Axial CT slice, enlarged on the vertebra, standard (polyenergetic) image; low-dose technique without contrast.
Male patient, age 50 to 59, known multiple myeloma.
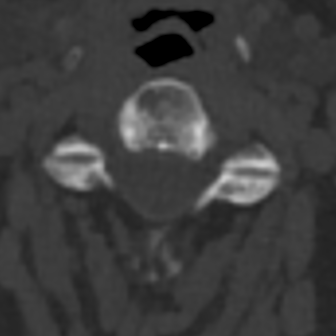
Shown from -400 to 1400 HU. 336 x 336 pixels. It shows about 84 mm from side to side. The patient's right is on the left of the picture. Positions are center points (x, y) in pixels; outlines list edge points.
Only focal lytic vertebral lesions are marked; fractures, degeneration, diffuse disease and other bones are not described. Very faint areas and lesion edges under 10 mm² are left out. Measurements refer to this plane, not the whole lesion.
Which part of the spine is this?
The slice lies in the cervical spine.
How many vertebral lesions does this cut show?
One lytic lesion.
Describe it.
- Lytic lesion, 6 x 4 mm, at center (151, 99).